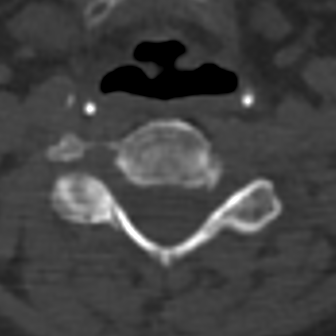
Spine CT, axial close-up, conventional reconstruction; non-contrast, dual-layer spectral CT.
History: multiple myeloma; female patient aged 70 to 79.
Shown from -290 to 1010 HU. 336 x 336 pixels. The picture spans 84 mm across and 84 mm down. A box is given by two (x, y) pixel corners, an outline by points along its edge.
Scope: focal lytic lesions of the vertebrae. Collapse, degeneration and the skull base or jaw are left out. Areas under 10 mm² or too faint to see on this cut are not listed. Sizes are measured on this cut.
Cervical spine.
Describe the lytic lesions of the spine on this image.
No lytic lesion is recorded on this cut.